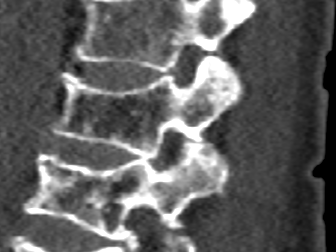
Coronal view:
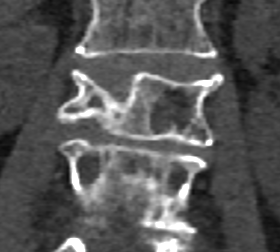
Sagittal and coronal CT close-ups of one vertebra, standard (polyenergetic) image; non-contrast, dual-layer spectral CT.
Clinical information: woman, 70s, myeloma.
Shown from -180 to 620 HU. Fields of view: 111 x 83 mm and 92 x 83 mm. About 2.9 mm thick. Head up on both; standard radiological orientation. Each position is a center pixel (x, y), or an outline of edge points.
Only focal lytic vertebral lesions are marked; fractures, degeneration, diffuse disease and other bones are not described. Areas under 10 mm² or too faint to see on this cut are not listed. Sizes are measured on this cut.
The pictures show the thoracic and lumbar spine.
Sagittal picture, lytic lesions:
6 x 4 mm focal lytic lesion, at center (117, 19). Focal lytic lesion, 34 x 16 mm, outline (155, 89) (165, 90) (156, 96) (162, 101) (162, 120) (149, 129) (150, 115) (132, 110) (130, 112) (134, 116) (141, 115) (136, 140) (118, 133) (97, 136) (92, 130) (98, 119) (95, 115) (88, 115) (83, 120) (81, 130) (69, 129) (74, 103) (80, 95) (85, 95) (88, 100) (98, 96) (101, 104) (105, 105) (111, 98) (122, 100) (127, 95) (146, 101). 19 x 8 mm focal lytic lesion, in 2 parts (size of the first), outline (124, 174) (135, 178) (136, 187) (133, 191) (124, 193) (115, 199) (121, 205) (121, 210) (118, 213) (118, 221) (111, 229) (102, 215) (107, 210) (110, 186) (120, 181) and outline (91, 178) (98, 179) (100, 183) (82, 198) (83, 202) (90, 206) (83, 205) (74, 210) (62, 209) (54, 195) (67, 190) (77, 182) (85, 182).
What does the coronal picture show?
Focal lytic lesion, 6 x 3 mm, at center (120, 37). Partly shown focal lytic lesion, at center (127, 8). Focal lytic lesion, 5 x 3 mm, at center (94, 102). Focal lytic lesion, 18 x 14 mm, at center (171, 110). 11 x 8 mm focal lytic lesion, at center (88, 170). Focal lytic lesion, 8 x 5 mm, in 2 parts (size of the first), center (177, 177) and center (135, 163).
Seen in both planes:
The lesion at center (117, 114) (sagittal) is the one at center (171, 110) (coronal).